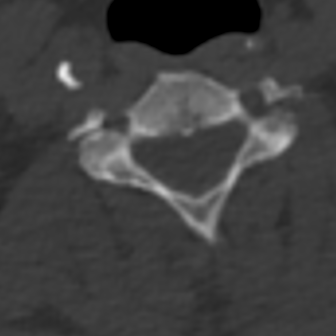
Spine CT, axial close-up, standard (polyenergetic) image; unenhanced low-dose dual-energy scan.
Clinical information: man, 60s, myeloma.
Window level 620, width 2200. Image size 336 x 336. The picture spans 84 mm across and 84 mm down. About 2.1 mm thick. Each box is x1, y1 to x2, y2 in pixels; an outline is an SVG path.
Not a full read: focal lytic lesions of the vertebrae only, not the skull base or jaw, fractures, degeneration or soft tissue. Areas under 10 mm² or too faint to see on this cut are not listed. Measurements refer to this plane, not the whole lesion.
The slice lies in the cervical spine.
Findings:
No lytic lesion is recorded on this cut.